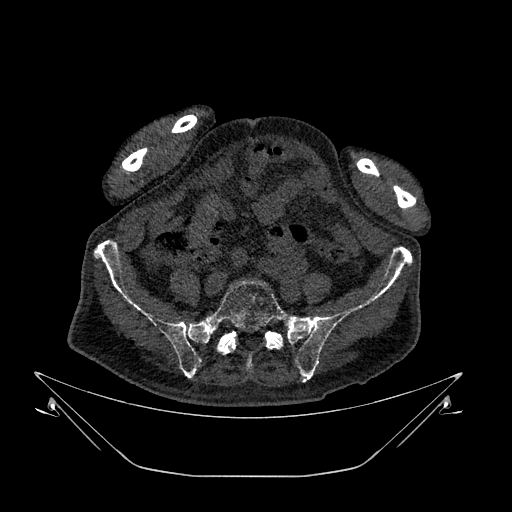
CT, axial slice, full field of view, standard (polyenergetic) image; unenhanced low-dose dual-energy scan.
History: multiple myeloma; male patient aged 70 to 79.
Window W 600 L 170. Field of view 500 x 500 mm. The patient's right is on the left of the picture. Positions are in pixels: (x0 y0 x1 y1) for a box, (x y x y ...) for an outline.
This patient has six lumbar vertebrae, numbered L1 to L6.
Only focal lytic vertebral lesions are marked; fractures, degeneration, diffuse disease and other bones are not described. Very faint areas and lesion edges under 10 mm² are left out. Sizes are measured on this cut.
Lumbar spine.
This is L6.
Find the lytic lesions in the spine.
[{"label": "osteolytic lesion", "size": "16 by 12 mm", "location": "(244 314 257 327)"},
{"label": "osteolytic lesion", "size": "11 by 7 mm", "location": "seen as 2 separate areas, of which the first was measured, (246 286 256 292) and (258 289 269 296)"},
{"label": "osteolytic lesion", "size": "10 by 7 mm", "location": "(268 304 276 312)"}]